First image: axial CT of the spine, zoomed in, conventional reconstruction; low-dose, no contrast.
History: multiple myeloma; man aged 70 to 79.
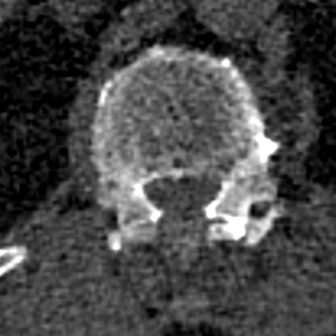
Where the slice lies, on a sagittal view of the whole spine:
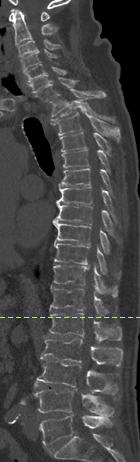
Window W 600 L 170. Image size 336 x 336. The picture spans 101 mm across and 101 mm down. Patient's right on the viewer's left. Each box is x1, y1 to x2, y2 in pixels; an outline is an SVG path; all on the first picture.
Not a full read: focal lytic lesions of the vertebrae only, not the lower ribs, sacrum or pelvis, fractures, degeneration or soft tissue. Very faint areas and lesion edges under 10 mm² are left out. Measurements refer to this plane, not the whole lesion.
Levels in the slice: T12 and L1.
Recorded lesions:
No lytic lesion is recorded on this cut.